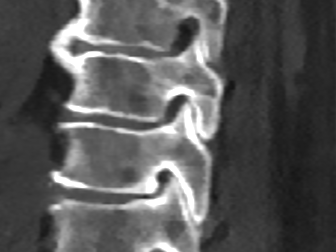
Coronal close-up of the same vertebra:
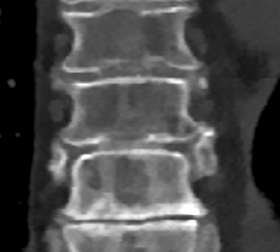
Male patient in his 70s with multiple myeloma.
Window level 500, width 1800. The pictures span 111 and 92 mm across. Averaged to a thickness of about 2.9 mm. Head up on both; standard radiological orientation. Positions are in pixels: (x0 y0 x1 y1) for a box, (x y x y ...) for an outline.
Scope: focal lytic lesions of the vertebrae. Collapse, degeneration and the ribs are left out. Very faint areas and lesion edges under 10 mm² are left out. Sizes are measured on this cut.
Sagittal and coronal CT close-ups of one vertebra, 40 keV virtual monoenergetic image; low-dose technique without contrast.
The pictures show the thoracic spine.
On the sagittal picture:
- Lytic lesion, 7 x 5 mm, at (129 92 145 111).
- Lytic lesion, 6 x 5 mm, at (167 221 184 237).
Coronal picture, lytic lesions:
Lytic lesion, 13 x 8 mm, at (146 18 174 55).
Lytic lesion, 6 x 4 mm, at (164 115 177 133).
Lytic lesion, 5 x 3 mm, at (90 174 98 188).
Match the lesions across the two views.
Sagittal (129 92 145 111) matches coronal (164 115 177 133); AP 5 mm, transverse 4 mm, craniocaudal 6 mm.